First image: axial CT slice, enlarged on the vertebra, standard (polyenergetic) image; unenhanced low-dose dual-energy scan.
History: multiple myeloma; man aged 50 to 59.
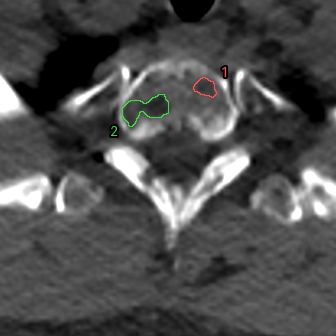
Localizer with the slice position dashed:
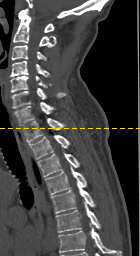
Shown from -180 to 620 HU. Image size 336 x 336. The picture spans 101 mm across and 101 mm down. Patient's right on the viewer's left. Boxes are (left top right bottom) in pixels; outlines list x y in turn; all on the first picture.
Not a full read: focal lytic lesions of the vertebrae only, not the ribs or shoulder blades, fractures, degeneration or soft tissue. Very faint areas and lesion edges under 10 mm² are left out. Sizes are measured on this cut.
Levels in the slice: T1 and T2.
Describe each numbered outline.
1. 7 x 5 mm osteolytic lesion, at (194 78 215 96).
2. 14 x 7 mm osteolytic lesion, outline (159 95 163 95 167 102 167 112 160 116 150 116 140 110 130 125 123 115 123 108 131 101 146 104).